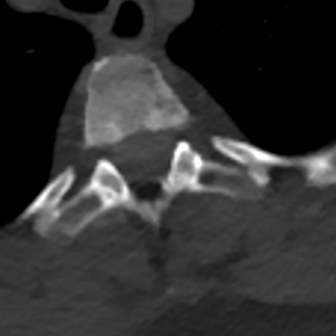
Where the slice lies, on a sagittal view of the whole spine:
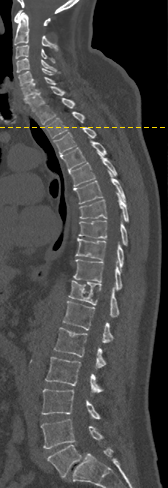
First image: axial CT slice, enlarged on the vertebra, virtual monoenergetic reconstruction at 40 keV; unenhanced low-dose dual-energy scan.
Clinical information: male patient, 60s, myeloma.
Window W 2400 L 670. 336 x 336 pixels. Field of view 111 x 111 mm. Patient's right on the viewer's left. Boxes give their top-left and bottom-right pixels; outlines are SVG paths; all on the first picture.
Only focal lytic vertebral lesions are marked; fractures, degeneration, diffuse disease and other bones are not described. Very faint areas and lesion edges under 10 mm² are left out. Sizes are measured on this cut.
The slice cuts parts of T2 and T3.
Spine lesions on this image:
No focal lytic lesion is marked on this image.